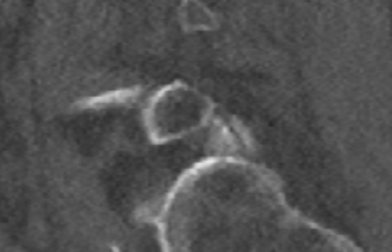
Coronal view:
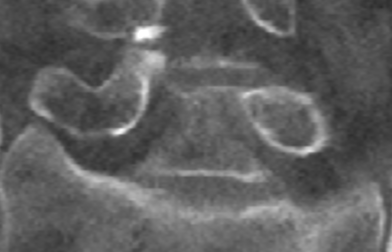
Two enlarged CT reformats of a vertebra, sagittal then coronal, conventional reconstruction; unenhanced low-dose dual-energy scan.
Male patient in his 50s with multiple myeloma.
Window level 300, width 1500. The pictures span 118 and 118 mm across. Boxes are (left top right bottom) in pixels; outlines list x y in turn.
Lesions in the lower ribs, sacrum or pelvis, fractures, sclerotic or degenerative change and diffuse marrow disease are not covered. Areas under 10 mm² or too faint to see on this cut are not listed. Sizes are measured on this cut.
Lumbar spine.
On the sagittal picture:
Lytic lesion, 14 x 8 mm, at (160 97 199 132); mean about -60 HU.
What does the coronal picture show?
- Lytic lesion, 16 x 10 mm, at (48 97 96 129); mean about -50 HU.
- Lytic lesion, 12 x 8 mm, at (165 136 203 167); mean about 40 HU.
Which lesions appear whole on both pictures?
The lesion at (160 97 199 132) (sagittal) is the one at (48 97 96 129) (coronal): 12 mm front to back, 14 mm side to side, 11 mm tall.